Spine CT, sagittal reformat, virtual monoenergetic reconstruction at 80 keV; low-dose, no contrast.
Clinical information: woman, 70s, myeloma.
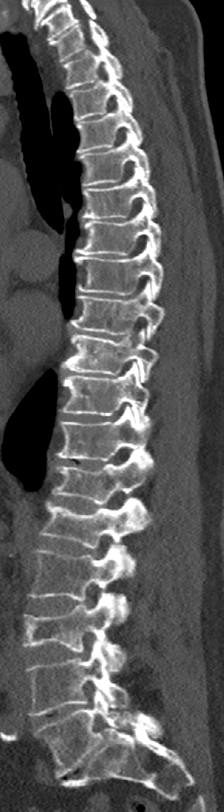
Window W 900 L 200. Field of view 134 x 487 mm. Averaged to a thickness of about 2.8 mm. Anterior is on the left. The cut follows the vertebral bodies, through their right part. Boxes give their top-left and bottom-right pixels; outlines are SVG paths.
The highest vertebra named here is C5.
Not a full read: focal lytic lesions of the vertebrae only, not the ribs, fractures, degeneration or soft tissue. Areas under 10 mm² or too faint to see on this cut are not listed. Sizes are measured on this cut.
Vertebrae in view: C5 to L5.
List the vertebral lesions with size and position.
| Label | Size on this cut | Position |
|---|---|---|
| focal osteolytic lesion | 5 x 3 mm | x1=73 y1=63 x2=78 y2=69 |
| focal osteolytic lesion | 18 x 13 mm | x1=93 y1=224 x2=114 y2=250 |
| focal osteolytic lesion | 4 x 3 mm | x1=82 y1=388 x2=87 y2=394 |
| focal osteolytic lesion | 17 x 10 mm | in 2 parts (size of the first), x1=34 y1=621 x2=56 y2=638 and x1=64 y1=619 x2=70 y2=625 |
| focal osteolytic lesion | 7 x 5 mm | x1=70 y1=738 x2=81 y2=746 |